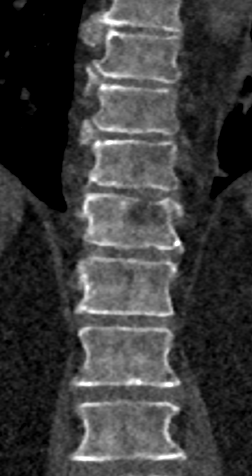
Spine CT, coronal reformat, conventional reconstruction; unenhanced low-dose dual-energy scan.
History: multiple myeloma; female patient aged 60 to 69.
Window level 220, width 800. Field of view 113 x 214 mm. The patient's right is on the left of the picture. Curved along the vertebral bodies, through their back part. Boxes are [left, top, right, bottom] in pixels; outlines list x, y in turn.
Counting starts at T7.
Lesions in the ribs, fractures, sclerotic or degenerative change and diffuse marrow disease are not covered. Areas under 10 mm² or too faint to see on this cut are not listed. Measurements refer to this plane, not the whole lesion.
The image shows T7 to L2.
Lesions:
- Partly shown focal osteolytic lesion, at [158, 0, 176, 7].
- 0.6 x 0.4 cm focal osteolytic lesion, at [163, 48, 172, 60].
- 1.0 x 0.8 cm focal osteolytic lesion, at [152, 146, 170, 164]; about 60 HU inside.
- 1.7 x 1.2 cm focal osteolytic lesion, at [128, 199, 163, 224]; about 20 HU inside.
- 0.4 x 0.4 cm focal osteolytic lesion, at [93, 424, 102, 433].
- 1.1 x 0.8 cm focal osteolytic lesion, at [145, 407, 163, 428]; about 60 HU inside.